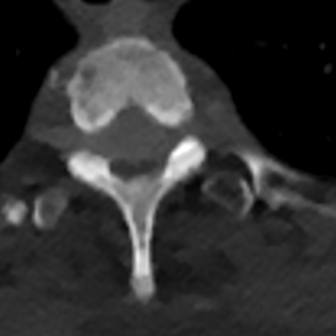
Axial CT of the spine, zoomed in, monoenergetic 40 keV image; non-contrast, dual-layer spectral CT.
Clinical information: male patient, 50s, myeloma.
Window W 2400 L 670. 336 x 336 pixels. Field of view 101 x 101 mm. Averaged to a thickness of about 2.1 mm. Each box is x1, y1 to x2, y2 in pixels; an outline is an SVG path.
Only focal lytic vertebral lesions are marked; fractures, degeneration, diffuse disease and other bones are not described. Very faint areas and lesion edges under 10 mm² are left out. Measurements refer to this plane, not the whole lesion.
Thoracic spine.
The vertebra's cross-section is at x1=68 y1=38 x2=203 y2=297.
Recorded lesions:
5 x 4 mm osteolytic lesion, at x1=81 y1=67 x2=96 y2=79.
Summary: one osteolytic lesion.